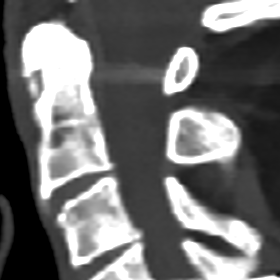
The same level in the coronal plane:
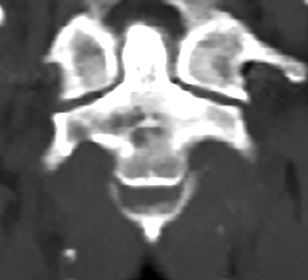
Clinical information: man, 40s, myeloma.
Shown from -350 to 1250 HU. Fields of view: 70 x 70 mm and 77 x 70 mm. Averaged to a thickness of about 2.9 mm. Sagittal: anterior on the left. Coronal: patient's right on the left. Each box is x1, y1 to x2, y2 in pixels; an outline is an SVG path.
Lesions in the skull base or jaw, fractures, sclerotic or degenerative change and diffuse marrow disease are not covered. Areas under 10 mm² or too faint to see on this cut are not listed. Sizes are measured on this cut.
Two enlarged CT reformats of a vertebra, sagittal then coronal, monoenergetic 40 keV image; low-dose, no contrast.
Cervical spine.
Centered on C2. Neighbors in view: C1, C3 and C4.
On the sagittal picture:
[{"label": "lytic lesion", "size": "6 x 3 mm", "location": "x1=50 y1=127 x2=69 y2=147"}]
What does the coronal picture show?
[{"label": "lytic lesion", "size": "8 x 4 mm", "location": "seen as 2 separate areas, of which the first was measured, outline M139 127H157L161 131L146 132L148 141L138 147L133 142L132 132Z and outline M139 113L144 117L135 124H110L118 116L128 117Z"}]